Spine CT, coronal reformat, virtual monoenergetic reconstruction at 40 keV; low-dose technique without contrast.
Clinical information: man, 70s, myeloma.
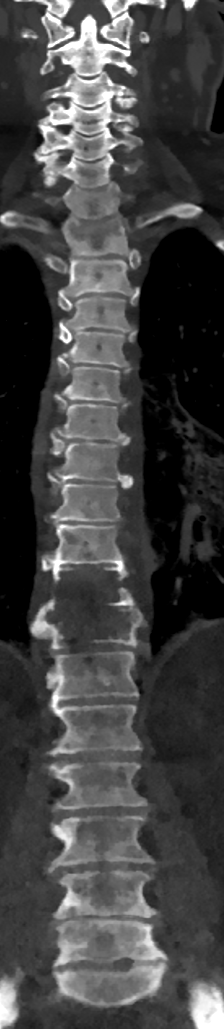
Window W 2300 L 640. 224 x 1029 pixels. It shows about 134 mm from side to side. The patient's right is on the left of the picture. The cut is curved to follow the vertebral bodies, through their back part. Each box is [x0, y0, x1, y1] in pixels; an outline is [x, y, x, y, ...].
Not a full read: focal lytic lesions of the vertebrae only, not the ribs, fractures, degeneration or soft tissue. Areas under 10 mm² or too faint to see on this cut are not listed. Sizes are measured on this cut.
Levels shown: C1 to L5.
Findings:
52 x 44 mm osteolytic lesion, outline [94, 568, 117, 572, 119, 599, 106, 604, 130, 613, 114, 627, 114, 635, 70, 643, 67, 640, 71, 637, 61, 632, 63, 622, 51, 623, 45, 616, 55, 609, 60, 572].
5 x 5 mm osteolytic lesion, at [84, 656, 91, 663].